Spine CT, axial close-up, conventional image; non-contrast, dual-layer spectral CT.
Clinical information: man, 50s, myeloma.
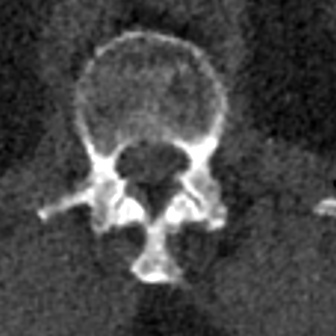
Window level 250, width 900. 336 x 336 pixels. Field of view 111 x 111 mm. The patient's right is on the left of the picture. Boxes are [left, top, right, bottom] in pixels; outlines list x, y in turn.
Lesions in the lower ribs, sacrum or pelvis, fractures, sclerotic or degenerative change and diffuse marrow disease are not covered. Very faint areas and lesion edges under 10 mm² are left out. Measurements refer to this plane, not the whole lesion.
The slice lies in the thoracic and lumbar spine.
Levels in the slice: T12 and L1.
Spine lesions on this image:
2.5 x 0.7 cm focal osteolytic lesion, outline [151, 47, 181, 47, 187, 50, 199, 65, 193, 69, 184, 61, 178, 61, 136, 69, 125, 58, 127, 53, 146, 54]; about 10 HU inside.
0.9 x 0.6 cm focal osteolytic lesion, outline [176, 76, 181, 79, 182, 86, 188, 90, 183, 102, 178, 102, 168, 91, 172, 79].